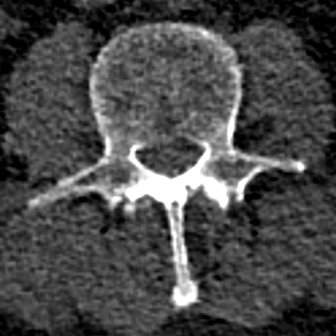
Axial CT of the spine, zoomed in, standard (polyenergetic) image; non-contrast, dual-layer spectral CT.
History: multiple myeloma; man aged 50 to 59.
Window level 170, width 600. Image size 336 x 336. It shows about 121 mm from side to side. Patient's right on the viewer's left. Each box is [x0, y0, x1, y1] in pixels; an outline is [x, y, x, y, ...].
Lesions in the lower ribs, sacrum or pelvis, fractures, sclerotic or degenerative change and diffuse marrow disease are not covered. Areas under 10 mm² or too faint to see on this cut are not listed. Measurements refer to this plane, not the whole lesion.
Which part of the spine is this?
The slice lies in the lumbar spine.
The vertebra's cross-section is at [30, 23, 303, 306].
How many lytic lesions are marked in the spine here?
Two osteolytic lesions.
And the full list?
- Osteolytic lesion, 9 mm, at [111, 91, 132, 112]; about 20 HU inside.
- Osteolytic lesion, 10 mm, at [192, 83, 213, 106]; about 30 HU inside.